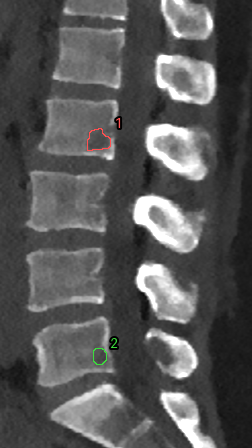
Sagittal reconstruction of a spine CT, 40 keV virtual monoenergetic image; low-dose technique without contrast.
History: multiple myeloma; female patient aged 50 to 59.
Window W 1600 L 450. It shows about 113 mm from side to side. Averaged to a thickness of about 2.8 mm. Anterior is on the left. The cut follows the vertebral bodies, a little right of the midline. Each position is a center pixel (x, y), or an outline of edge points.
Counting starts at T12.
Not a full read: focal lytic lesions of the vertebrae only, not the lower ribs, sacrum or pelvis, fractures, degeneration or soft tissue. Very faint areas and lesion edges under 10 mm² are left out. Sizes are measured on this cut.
Levels shown: T12 to L5.
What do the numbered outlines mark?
1. 11 mm focal osteolytic lesion, at center (98, 139).
2. Focal osteolytic lesion, 7 mm, at center (99, 356).